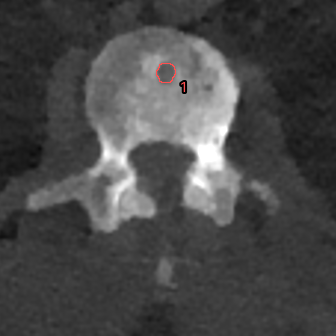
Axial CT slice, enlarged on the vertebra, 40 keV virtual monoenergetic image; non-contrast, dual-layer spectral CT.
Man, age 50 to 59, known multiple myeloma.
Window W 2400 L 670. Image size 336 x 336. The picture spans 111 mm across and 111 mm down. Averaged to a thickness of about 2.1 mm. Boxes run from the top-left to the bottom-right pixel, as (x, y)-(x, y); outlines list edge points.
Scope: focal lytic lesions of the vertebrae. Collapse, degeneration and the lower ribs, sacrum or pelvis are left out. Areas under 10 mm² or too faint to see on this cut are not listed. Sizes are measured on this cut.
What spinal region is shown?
Region: lumbar spine.
Levels in the slice: L1 and L2.
The vertebra's cross-section is at (30, 29)-(274, 231).
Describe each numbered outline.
1. 6 x 6 mm focal osteolytic lesion, at (157, 64)-(174, 81).